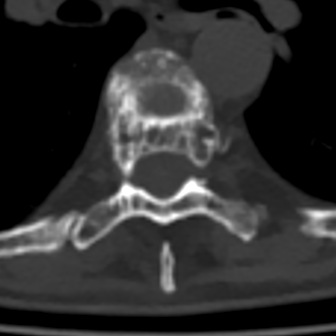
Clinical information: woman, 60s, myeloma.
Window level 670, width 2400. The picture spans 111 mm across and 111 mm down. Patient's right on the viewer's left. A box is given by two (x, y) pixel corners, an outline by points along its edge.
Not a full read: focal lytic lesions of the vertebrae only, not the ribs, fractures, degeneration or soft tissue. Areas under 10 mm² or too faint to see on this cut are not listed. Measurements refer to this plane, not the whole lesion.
Transverse CT image centered on the spine, virtual monoenergetic reconstruction at 40 keV; unenhanced low-dose dual-energy scan.
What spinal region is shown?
Region: thoracic spine.
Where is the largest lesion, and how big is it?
Lytic lesion, 11 x 5 mm, outline (202, 126) (211, 131) (212, 135) (201, 138) (206, 156) (199, 159) (196, 156) (199, 148) (196, 144) (196, 129).